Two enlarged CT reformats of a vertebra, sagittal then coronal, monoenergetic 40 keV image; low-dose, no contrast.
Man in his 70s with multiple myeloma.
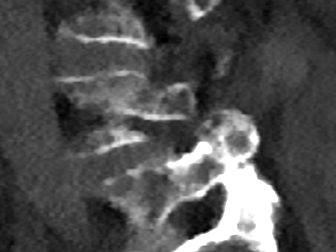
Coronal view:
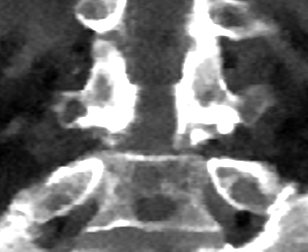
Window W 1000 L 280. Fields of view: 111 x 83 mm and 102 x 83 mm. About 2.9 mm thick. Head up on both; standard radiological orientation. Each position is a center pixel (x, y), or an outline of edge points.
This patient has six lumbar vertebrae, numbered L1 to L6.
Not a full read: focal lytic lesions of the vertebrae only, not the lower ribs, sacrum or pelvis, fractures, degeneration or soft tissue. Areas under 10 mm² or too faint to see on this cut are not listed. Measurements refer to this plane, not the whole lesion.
Region: lumbar spine.
Centered on L5. Neighbors in view: L4 and L6.
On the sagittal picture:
| Label | Size on this cut | Position |
|---|---|---|
| focal osteolytic lesion | 6 mm | center (94, 29) |
| focal osteolytic lesion | 9 mm | center (174, 102) |
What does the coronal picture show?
| Label | Size on this cut | Position |
|---|---|---|
| focal osteolytic lesion | 8 mm | center (73, 110) |
| focal osteolytic lesion | 14 mm | center (154, 204) |
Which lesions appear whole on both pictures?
Sagittal center (174, 102) matches coronal center (73, 110); AP 8 mm, transverse 6 mm, craniocaudal 8 mm.